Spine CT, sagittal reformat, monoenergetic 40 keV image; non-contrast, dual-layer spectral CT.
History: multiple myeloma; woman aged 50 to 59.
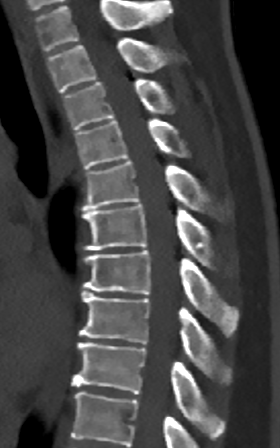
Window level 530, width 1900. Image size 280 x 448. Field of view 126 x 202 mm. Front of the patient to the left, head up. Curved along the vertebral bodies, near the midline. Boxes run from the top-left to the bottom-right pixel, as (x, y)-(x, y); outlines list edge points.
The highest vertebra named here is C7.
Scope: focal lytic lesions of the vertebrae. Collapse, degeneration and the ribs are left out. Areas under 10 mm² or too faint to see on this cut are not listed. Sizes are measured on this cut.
The image shows C7 to T10.
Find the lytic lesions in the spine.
6 mm focal osteolytic lesion, at (42, 33)-(51, 44).
6 mm focal osteolytic lesion, at (169, 136)-(176, 148).
7 mm focal osteolytic lesion, at (100, 219)-(107, 233).
9 mm focal osteolytic lesion, at (98, 262)-(107, 281).